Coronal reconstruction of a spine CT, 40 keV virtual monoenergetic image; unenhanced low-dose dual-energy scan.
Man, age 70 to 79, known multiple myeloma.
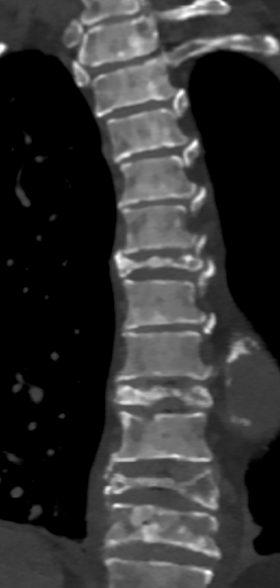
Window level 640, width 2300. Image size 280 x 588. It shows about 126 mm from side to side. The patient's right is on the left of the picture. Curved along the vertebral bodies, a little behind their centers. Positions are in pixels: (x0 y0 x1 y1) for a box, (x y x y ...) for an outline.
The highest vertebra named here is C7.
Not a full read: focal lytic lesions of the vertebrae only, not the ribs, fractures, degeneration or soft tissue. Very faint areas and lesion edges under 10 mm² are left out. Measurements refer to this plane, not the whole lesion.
Vertebrae in view: C7 to L1.
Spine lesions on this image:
Focal osteolytic lesion, 5 by 3 mm, at (138 23 145 34). 5 by 3 mm focal osteolytic lesion, at (119 142 128 151). 6 by 4 mm focal osteolytic lesion, at (127 175 135 187). Focal osteolytic lesion, 10 by 6 mm, at (127 214 145 234). 10 by 4 mm focal osteolytic lesion, at (131 420 140 441). 11 by 8 mm focal osteolytic lesion, at (188 478 211 495). Focal osteolytic lesion, 5 by 3 mm, at (125 522 132 530). Focal osteolytic lesion, 11 by 8 mm, at (189 518 208 535). Focal osteolytic lesion, partly visible, at (174 582 185 587).
In all, nine focal osteolytic lesions on this image.